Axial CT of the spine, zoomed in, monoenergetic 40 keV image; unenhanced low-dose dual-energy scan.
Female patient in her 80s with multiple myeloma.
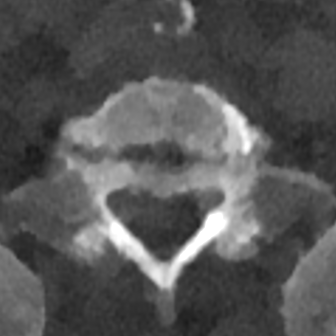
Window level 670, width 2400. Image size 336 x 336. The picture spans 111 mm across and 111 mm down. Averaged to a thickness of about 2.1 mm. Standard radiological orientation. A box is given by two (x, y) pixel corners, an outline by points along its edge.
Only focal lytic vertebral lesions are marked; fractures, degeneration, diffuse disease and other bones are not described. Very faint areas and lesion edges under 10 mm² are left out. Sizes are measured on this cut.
The slice lies in the lumbar spine.
The vertebra's cross-section is at (67, 79)-(263, 253).
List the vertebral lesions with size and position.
No lytic lesion is recorded on this cut.